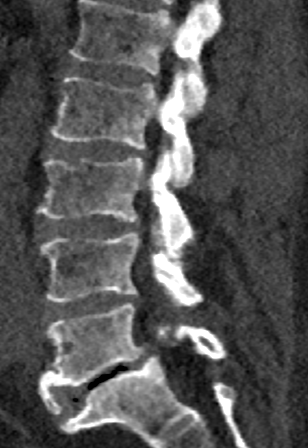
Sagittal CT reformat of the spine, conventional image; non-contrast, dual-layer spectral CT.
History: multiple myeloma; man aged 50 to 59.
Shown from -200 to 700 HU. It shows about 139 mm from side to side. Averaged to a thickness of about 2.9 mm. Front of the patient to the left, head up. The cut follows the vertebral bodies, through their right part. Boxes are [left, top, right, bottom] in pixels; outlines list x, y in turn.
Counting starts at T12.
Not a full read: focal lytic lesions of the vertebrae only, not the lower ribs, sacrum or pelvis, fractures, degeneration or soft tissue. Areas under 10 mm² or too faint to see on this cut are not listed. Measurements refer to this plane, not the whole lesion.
Levels shown: T12 to L5.
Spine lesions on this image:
Osteolytic lesion, 18 by 12 mm, outline [89, 165, 102, 169, 104, 173, 110, 174, 111, 180, 107, 181, 106, 176, 89, 179, 87, 183, 94, 188, 90, 192, 83, 192, 82, 184, 73, 174, 74, 172, 83, 172, 87, 170]. 18 by 10 mm osteolytic lesion, at [58, 253, 96, 277].
In all, two osteolytic lesions on this image.